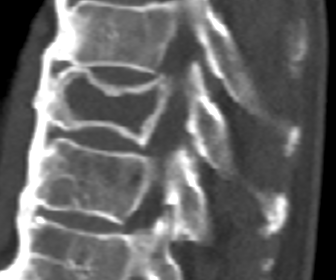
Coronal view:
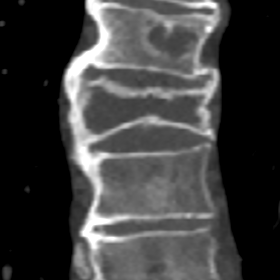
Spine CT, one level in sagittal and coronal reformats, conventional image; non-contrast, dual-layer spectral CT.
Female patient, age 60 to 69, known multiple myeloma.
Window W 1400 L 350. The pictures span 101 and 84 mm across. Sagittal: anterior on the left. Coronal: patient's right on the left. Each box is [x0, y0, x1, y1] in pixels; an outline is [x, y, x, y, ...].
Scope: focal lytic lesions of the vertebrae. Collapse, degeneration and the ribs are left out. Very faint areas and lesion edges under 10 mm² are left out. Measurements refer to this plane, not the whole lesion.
Thoracic spine.
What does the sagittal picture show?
27 x 13 mm focal osteolytic lesion, outline [80, 78, 105, 96, 141, 96, 148, 91, 155, 91, 156, 100, 138, 131, 112, 120, 85, 119, 74, 112, 67, 101, 67, 89].
10 x 7 mm focal osteolytic lesion, at [40, 229, 67, 257].
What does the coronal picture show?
- 15 x 9 mm focal osteolytic lesion, at [147, 27, 195, 56].
- 35 x 14 mm focal osteolytic lesion, outline [92, 87, 101, 87, 119, 99, 170, 101, 176, 97, 199, 97, 192, 111, 198, 120, 193, 123, 178, 122, 157, 112, 147, 112, 99, 132, 85, 124, 84, 110, 91, 103].
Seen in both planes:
Sagittal [67, 78, 156, 131] matches coronal [84, 87, 199, 132]; AP 27 mm, transverse 35 mm, craniocaudal 16 mm.